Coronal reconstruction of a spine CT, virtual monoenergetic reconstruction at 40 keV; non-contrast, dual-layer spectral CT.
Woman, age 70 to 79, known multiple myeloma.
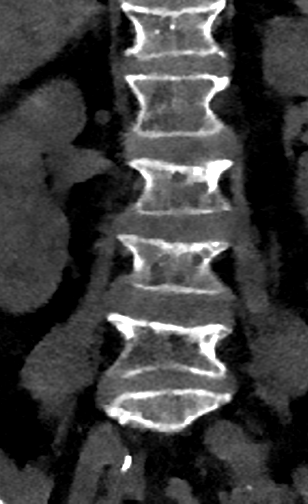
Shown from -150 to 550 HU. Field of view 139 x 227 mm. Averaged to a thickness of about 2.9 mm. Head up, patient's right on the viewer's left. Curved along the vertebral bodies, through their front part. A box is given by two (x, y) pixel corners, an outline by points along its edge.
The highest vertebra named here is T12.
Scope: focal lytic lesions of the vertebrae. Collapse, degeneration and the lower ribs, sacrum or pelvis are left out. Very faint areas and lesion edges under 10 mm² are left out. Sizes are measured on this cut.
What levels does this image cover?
The image shows T12 to L5.
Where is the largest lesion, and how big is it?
13 x 8 mm focal osteolytic lesion, in 2 parts (size of the first), (144, 18)-(171, 36) and (174, 30)-(184, 36).
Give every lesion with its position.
- 13 x 8 mm focal osteolytic lesion, in 2 parts (size of the first), (144, 18)-(171, 36) and (174, 30)-(184, 36).
- 11 x 7 mm focal osteolytic lesion, at (148, 88)-(169, 107).
- 6 x 4 mm focal osteolytic lesion, at (192, 255)-(201, 265).